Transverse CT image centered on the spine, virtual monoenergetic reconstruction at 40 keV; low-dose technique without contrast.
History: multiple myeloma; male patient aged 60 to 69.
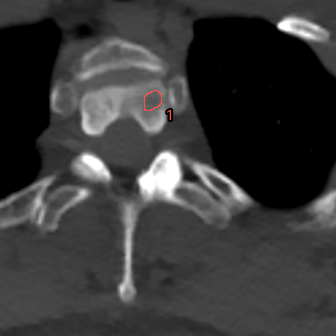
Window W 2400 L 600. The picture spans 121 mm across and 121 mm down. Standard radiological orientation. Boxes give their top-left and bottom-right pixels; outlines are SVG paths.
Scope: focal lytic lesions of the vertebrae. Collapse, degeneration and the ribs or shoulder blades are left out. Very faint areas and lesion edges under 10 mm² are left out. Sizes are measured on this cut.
The slice lies in the thoracic spine.
Levels in the slice: T1, T2 and T3.
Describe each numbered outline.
1. 0.8 x 0.5 cm focal lytic lesion, at x1=145 y1=91 x2=160 y2=109.